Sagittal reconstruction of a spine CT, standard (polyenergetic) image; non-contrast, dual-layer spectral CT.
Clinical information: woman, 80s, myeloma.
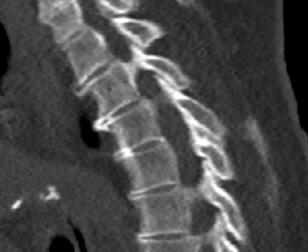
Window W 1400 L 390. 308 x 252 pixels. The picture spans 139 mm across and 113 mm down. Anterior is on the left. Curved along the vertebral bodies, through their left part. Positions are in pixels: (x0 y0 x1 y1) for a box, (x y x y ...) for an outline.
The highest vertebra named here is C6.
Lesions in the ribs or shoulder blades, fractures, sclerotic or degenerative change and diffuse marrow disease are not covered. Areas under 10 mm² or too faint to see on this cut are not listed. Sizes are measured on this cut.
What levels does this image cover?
Levels shown: C6 to T6.
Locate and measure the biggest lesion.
No lytic lesion is recorded on this cut.